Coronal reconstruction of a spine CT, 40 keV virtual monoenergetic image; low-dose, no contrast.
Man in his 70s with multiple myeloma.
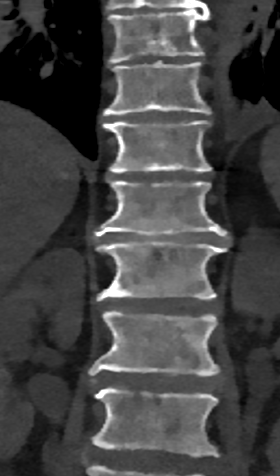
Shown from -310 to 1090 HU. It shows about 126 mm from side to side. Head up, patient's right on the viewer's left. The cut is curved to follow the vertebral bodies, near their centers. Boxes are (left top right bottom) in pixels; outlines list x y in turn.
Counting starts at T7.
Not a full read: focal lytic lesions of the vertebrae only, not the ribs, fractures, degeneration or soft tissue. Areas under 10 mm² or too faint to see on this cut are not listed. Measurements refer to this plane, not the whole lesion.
The image shows T7 to L3.
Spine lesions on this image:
Osteolytic lesion, 11 x 8 mm, seen as 2 separate areas, of which the first was measured, (170 32 191 50) and (151 22 159 32). Osteolytic lesion, 6 x 4 mm, at (152 248 161 260).
Total: two osteolytic lesions. Largest: 11 x 8 mm.